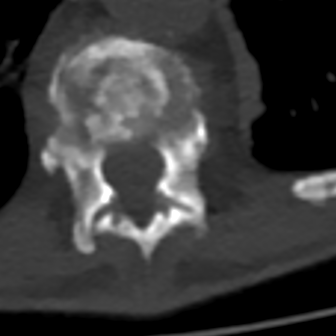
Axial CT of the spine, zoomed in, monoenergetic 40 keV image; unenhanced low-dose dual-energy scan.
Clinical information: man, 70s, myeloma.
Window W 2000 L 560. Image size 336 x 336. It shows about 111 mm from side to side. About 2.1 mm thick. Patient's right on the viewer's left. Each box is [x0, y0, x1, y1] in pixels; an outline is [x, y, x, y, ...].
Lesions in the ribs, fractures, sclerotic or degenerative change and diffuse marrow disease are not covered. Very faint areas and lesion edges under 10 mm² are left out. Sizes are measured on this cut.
Region: thoracic spine.
Vertebra: [50, 38, 206, 253].
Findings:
[{"label": "focal lytic lesion", "size": "18 mm", "location": "[71, 92, 91, 143]"},
{"label": "focal lytic lesion", "size": "26 mm", "location": "[160, 54, 191, 130]"}]